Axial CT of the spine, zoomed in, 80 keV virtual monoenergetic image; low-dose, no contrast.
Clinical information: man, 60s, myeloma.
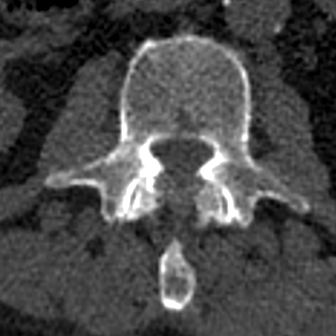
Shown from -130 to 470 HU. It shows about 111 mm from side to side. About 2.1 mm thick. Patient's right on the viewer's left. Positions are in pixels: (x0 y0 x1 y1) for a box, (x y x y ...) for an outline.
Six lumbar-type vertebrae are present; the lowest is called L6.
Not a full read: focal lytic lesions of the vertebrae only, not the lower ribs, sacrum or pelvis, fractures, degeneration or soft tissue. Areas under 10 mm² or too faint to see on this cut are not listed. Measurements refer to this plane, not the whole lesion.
Lumbar spine.
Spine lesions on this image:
8 x 6 mm osteolytic lesion, at (136 55 155 77).
Total: one osteolytic lesion.